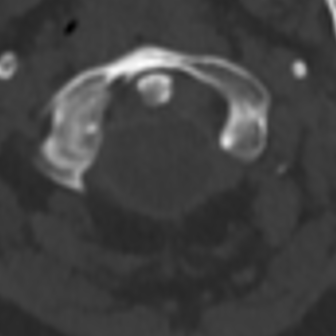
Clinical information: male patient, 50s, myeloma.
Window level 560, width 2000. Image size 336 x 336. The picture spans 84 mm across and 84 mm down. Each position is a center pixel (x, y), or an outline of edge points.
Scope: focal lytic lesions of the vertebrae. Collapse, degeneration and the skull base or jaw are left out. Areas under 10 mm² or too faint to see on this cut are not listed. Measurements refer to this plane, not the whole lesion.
Axial CT slice, enlarged on the vertebra, conventional reconstruction; low-dose, no contrast.
Levels in the slice: C1 and C2.
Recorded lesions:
No lytic lesion is recorded on this cut.